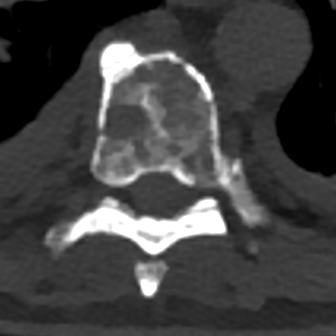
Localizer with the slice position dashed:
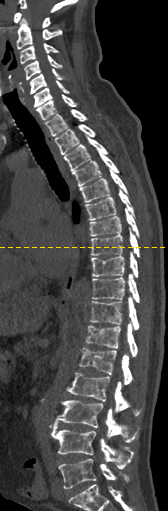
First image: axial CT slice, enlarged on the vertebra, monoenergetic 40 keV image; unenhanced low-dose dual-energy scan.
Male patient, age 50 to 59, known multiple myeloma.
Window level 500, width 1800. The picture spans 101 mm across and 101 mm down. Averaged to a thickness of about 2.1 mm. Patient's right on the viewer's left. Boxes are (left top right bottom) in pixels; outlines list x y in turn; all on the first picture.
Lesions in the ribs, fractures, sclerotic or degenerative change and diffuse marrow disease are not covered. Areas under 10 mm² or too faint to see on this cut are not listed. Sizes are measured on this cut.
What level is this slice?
The slice cuts parts of T7 and T8.
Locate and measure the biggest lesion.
25 x 16 mm osteolytic lesion, in 3 parts (size of the first), outline (155 61 180 64 185 75 197 84 192 110 200 118 195 126 163 124 166 109 151 93 152 89 160 86 158 82 128 83 129 77 139 67 151 70), outline (117 86 123 86 127 90 119 101 124 105 139 105 149 118 149 132 143 138 143 147 146 150 144 158 135 154 130 137 111 142 103 131 106 125 106 110 110 102 116 98) and (198 131 213 170).
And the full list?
25 x 16 mm osteolytic lesion, in 3 parts (size of the first), outline (155 61 180 64 185 75 197 84 192 110 200 118 195 126 163 124 166 109 151 93 152 89 160 86 158 82 128 83 129 77 139 67 151 70), outline (117 86 123 86 127 90 119 101 124 105 139 105 149 118 149 132 143 138 143 147 146 150 144 158 135 154 130 137 111 142 103 131 106 125 106 110 110 102 116 98) and (198 131 213 170).
4 x 4 mm osteolytic lesion, at (167 143 181 155).